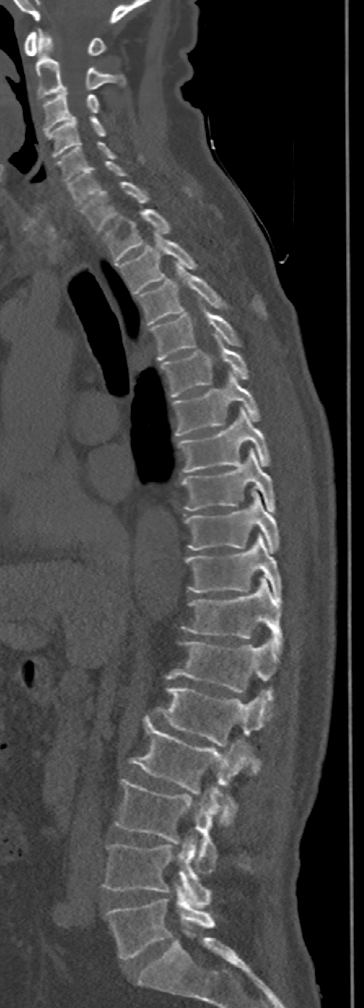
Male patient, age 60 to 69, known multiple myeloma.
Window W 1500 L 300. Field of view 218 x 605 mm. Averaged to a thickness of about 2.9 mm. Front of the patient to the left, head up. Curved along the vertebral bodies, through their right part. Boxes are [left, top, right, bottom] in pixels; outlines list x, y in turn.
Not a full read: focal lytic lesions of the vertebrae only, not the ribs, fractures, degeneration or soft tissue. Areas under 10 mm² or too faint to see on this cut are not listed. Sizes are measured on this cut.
Sagittal reconstruction of a spine CT, conventional reconstruction; unenhanced low-dose dual-energy scan.
Vertebrae in view: C1 to L5.
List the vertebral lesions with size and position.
14 x 8 mm focal lytic lesion, at [40, 68, 55, 88]; mean about 60 HU. Focal lytic lesion, 12 x 9 mm, at [112, 222, 130, 239]; mean about 30 HU. 19 x 14 mm focal lytic lesion, outline [235, 607, 243, 608, 246, 610, 245, 613, 233, 614, 239, 622, 238, 627, 235, 631, 227, 631, 222, 629, 220, 625, 222, 616, 221, 612, 226, 609]; mean about 90 HU.
Total: three focal lytic lesions. The largest measures 19 x 14 mm.